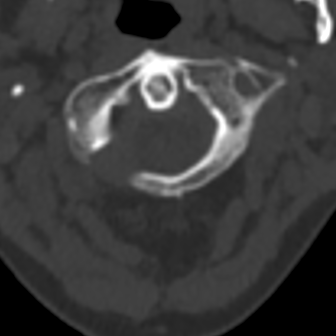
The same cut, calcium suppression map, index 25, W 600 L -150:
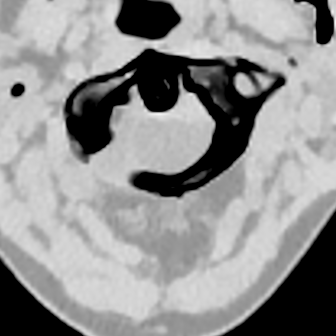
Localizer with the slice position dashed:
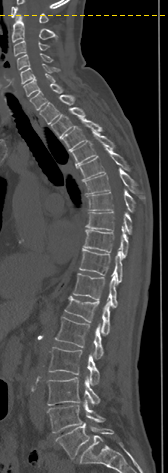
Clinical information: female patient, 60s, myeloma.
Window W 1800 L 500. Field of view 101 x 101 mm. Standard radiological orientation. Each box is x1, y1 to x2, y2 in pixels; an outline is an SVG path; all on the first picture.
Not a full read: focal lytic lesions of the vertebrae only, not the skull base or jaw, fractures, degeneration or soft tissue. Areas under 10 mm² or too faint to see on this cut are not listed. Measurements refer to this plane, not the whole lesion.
First image: axial CT of the spine, zoomed in, conventional reconstruction; unenhanced low-dose dual-energy scan.
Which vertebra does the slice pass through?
Levels in the slice: C1 and C2.
Vertebra: x1=63 y1=50 x2=283 y2=195.
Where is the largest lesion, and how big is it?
No lytic lesion was outlined on this cut.